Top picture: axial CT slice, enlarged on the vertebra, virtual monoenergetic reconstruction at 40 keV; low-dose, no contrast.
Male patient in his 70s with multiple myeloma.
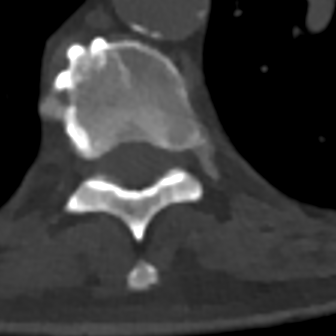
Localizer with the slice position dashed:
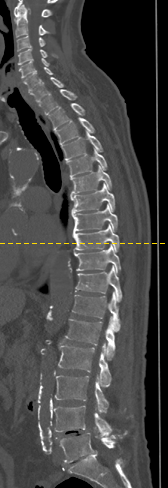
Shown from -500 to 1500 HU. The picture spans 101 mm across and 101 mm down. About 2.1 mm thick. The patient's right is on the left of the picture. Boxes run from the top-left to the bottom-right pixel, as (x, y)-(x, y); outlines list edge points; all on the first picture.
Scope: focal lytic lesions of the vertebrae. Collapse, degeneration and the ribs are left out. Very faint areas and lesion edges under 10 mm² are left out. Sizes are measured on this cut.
The slice cuts parts of T8 and T9.
Vertebra: (55, 40)-(202, 238).
Findings:
No lytic lesion was outlined on this cut.